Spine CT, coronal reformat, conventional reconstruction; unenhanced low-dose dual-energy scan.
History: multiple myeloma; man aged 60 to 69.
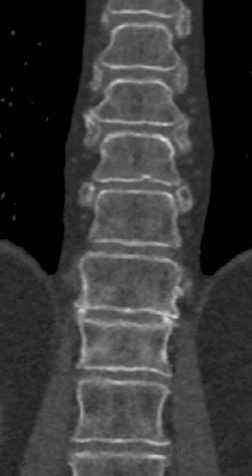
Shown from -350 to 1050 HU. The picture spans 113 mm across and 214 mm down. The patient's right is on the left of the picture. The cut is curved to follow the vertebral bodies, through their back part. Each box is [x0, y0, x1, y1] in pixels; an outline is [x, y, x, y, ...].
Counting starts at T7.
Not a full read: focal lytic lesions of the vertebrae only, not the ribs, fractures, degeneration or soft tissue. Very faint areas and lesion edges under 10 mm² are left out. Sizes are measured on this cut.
The image shows T7 to L3.
Lesions:
Focal lytic lesion, 1.3 x 0.6 cm, at [130, 86, 142, 113]; about 30 HU inside. Focal lytic lesion, 0.7 x 0.5 cm, at [117, 335, 128, 350]. Focal lytic lesion, 0.8 x 0.7 cm, at [85, 396, 100, 413]; about 20 HU inside. Focal lytic lesion, 1.0 x 0.6 cm, at [143, 394, 156, 413]; about 10 HU inside.
In all, four focal lytic lesions on this image. The largest measures 1.3 x 0.6 cm.